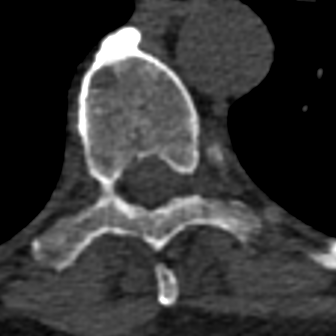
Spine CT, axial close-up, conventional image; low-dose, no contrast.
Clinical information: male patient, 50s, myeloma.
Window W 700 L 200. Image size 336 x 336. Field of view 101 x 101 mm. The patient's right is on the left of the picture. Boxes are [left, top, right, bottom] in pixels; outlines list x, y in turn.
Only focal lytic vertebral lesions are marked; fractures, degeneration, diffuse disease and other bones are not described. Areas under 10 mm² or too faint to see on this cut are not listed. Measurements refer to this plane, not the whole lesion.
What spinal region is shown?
Region: thoracic spine.
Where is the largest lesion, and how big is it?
- 9 by 6 mm focal lytic lesion, at [90, 69, 119, 88]; mean about 40 HU.